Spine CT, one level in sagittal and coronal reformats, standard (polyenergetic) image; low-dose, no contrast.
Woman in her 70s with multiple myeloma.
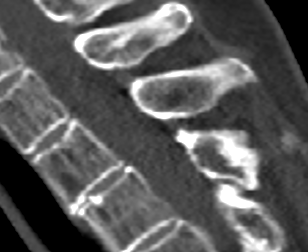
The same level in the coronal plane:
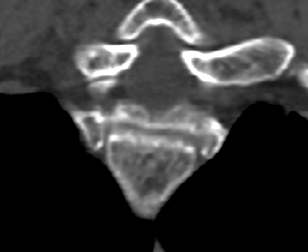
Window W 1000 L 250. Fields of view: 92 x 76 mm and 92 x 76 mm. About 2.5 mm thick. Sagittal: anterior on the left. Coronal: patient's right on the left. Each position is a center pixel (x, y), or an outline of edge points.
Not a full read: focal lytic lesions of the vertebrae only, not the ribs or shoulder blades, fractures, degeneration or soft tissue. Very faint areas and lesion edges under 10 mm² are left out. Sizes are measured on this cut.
Region: cervical and thoracic spine.
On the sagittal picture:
Osteolytic lesion, 15 x 9 mm, outline (64, 148) (69, 149) (80, 162) (76, 165) (65, 155) (61, 155) (63, 170) (82, 183) (76, 195) (67, 192) (51, 169) (51, 155) (60, 154); about 0 HU inside.
Osteolytic lesion, 6 x 4 mm, at center (88, 144).
Osteolytic lesion, 5 x 2 mm, at center (103, 214).
Osteolytic lesion, 15 x 6 mm, outline (204, 146) (212, 147) (227, 166) (237, 168) (239, 172) (218, 171) (202, 163) (196, 150); about 30 HU inside.
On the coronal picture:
Osteolytic lesion, 12 x 6 mm, outline (160, 161) (166, 163) (165, 174) (168, 179) (165, 185) (159, 190) (139, 194) (139, 182) (146, 179); about 10 HU inside.
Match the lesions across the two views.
The lesion at center (66, 171) (sagittal) is the one at center (152, 178) (coronal).